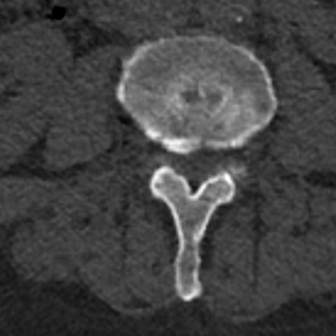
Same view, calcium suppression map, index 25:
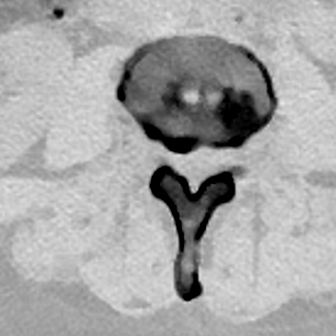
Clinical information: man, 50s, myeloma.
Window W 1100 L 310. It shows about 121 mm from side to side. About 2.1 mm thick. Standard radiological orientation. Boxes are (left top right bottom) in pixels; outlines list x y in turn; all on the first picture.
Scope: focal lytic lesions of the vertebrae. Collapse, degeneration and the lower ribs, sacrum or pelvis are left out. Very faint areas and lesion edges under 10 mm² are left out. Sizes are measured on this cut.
First image: axial CT of the spine, zoomed in, conventional reconstruction; non-contrast, dual-layer spectral CT.
The slice lies in the lumbar spine.
The vertebra's cross-section is at (117 34 276 300).
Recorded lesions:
No focal lytic lesion is marked on this image.